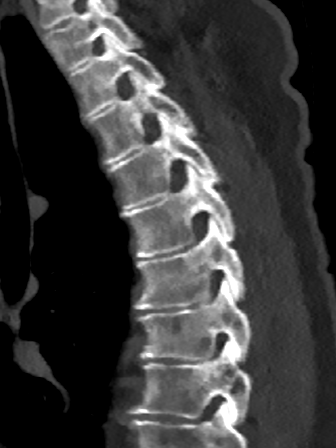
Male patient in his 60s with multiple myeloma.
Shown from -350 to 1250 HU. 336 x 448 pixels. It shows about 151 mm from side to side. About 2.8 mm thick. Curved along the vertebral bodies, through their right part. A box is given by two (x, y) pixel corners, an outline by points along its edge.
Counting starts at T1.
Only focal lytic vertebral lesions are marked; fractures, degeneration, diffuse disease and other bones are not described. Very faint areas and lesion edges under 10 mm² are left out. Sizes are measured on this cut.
Sagittal reconstruction of a spine CT, 40 keV virtual monoenergetic image; low-dose technique without contrast.
Vertebrae in view: T1 to T10.
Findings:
| Label | Size on this cut | Position |
|---|---|---|
| lytic lesion | 4 mm | (137, 181)-(145, 188) |
| lytic lesion | 8 mm | (172, 318)-(181, 335) |
| lytic lesion | 6 mm | (199, 339)-(210, 349) |
| lytic lesion | partly visible | outline (182, 430) (191, 430) (190, 434) (196, 438) (197, 442) (194, 443) (192, 447) (176, 447) (171, 441) (168, 441) (166, 444) (160, 444) (158, 440) (160, 431) (164, 431) (174, 437) (174, 434) |